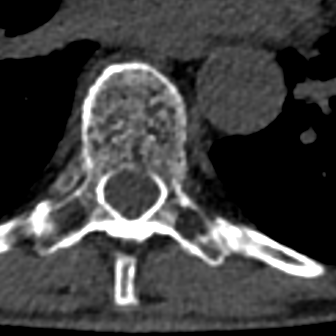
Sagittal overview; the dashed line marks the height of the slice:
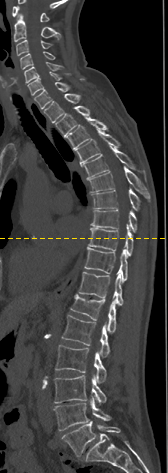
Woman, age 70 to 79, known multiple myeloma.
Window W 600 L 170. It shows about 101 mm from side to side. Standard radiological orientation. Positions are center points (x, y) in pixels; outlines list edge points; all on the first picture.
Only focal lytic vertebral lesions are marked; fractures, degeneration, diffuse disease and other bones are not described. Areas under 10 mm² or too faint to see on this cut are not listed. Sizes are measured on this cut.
First image: transverse CT image centered on the spine, standard (polyenergetic) image; low-dose technique without contrast.
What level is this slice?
Levels in the slice: T8 and T9.
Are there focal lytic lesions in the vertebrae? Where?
Osteolytic lesion, 6 x 3 mm, at center (156, 108).
Osteolytic lesion, 6 x 3 mm, at center (155, 134).